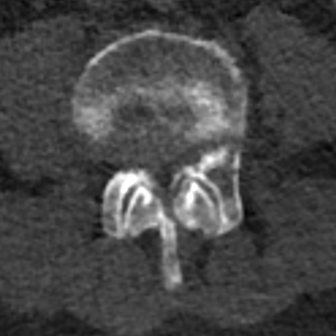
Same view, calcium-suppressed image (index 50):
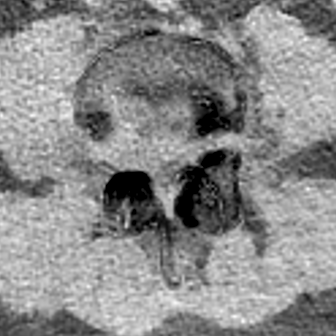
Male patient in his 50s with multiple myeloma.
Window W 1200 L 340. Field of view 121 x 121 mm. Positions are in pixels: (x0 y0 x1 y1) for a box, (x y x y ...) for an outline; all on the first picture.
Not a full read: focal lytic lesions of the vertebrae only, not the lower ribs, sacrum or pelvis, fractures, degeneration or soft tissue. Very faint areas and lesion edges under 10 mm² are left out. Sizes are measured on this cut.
Top picture: spine CT, axial close-up, conventional image; unenhanced low-dose dual-energy scan.
The slice lies in the lumbar spine.
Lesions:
No lytic lesion was outlined on this cut.